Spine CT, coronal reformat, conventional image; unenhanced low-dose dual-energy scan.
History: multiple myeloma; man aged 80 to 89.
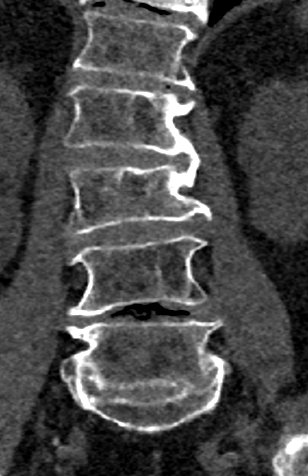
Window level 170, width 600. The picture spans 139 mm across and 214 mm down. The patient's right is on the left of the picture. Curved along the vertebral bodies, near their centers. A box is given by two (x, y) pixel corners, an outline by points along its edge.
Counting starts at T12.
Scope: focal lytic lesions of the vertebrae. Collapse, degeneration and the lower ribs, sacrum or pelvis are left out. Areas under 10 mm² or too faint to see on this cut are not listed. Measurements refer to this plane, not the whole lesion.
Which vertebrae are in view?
Vertebrae in view: T12 to L5.
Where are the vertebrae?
T12: (135, 0)-(206, 20); L1: (74, 11)-(193, 88); L2: (64, 86)-(195, 158); L3: (66, 159)-(210, 234); L4: (69, 236)-(206, 316); L5: (62, 321)-(221, 400)
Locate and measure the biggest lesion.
Osteolytic lesion, 20 by 11 mm, at (161, 246)-(185, 290).
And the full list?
Osteolytic lesion, 16 by 9 mm, at (134, 99)-(155, 132).
Osteolytic lesion, 15 by 7 mm, at (81, 187)-(95, 218).
Osteolytic lesion, 12 by 9 mm, at (124, 173)-(146, 196).
Osteolytic lesion, 20 by 11 mm, at (161, 246)-(185, 290).
Osteolytic lesion, 6 by 5 mm, at (190, 287)-(200, 297).
Osteolytic lesion, 6 by 5 mm, at (64, 363)-(74, 374).
Osteolytic lesion, 8 by 5 mm, at (103, 347)-(117, 361).